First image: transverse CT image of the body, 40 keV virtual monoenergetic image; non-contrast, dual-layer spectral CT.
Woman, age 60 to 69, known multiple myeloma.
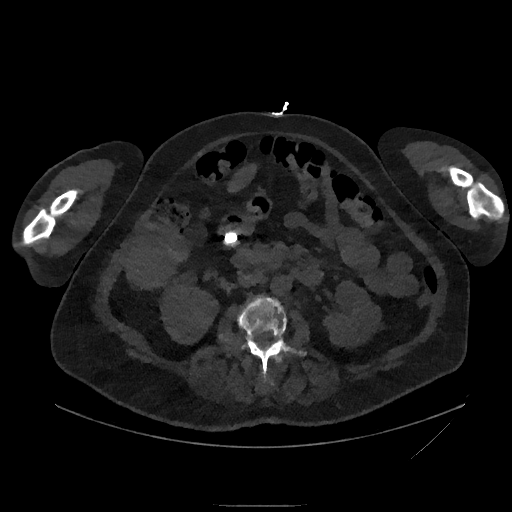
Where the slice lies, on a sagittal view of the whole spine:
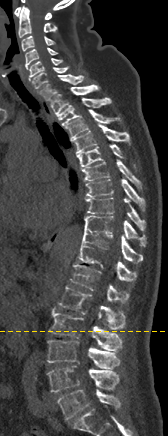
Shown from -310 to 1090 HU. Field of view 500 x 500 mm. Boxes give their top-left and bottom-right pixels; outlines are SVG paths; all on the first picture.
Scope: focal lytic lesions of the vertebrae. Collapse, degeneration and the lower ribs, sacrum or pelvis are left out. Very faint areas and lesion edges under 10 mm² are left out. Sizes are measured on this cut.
The slice passes through L2.
Findings:
Osteolytic lesion, 22 mm, seen as 2 separate areas, of which the first was measured, x1=273 y1=307 x2=283 y2=328 and x1=252 y1=327 x2=272 y2=335.
Osteolytic lesion, 4 mm, at x1=265 y1=317 x2=268 y2=320.